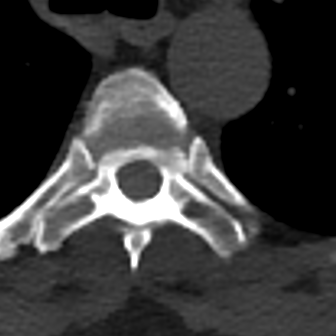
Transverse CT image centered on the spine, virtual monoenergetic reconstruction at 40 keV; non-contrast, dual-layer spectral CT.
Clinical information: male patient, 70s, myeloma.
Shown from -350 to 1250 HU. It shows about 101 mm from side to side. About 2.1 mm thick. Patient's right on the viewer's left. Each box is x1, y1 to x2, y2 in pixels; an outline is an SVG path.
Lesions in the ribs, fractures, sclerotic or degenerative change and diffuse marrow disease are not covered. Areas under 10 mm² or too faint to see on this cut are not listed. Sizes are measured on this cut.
Region: thoracic spine.
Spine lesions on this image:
No lytic lesion is recorded on this cut.